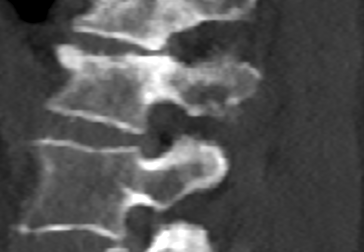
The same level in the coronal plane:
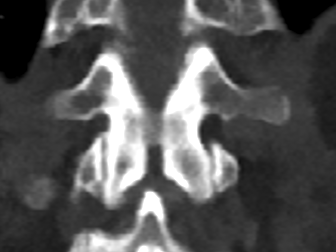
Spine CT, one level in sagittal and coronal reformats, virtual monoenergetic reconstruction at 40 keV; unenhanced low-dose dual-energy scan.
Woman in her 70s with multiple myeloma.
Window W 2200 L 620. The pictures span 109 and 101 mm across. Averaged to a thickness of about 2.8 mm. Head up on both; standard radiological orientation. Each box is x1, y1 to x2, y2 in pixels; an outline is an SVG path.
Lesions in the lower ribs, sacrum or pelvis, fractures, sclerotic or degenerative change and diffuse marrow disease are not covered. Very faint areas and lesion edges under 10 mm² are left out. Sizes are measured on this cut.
Thoracic and lumbar spine.
Centered on L1. Neighbors in view: T12, L2 and L3.
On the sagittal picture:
Focal lytic lesion, 11 x 6 mm, at x1=197 y1=86 x2=230 y2=106.
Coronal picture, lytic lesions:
Focal lytic lesion, partly visible, at x1=197 y1=0 x2=224 y2=16.
Focal lytic lesion, 8 x 5 mm, at x1=74 y1=94 x2=99 y2=111.
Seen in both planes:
Sagittal x1=197 y1=86 x2=230 y2=106 matches coronal x1=74 y1=94 x2=99 y2=111; AP 10 mm, transverse 8 mm, craniocaudal 6 mm.